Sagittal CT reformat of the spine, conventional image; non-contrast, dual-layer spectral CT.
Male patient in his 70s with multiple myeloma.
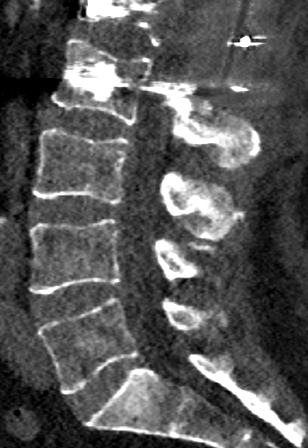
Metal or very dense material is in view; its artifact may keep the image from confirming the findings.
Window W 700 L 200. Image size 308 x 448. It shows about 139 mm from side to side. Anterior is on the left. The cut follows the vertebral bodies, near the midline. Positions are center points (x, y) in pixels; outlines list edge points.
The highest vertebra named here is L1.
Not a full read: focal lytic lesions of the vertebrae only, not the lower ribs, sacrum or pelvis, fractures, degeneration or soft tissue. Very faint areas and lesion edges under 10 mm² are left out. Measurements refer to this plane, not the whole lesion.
The image shows L1 to L5.
Recorded lesions:
No lytic lesion was outlined on this cut.